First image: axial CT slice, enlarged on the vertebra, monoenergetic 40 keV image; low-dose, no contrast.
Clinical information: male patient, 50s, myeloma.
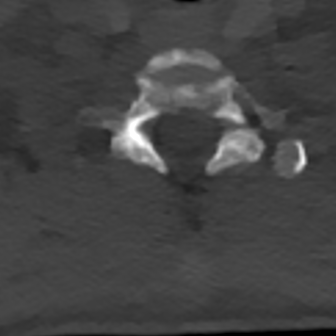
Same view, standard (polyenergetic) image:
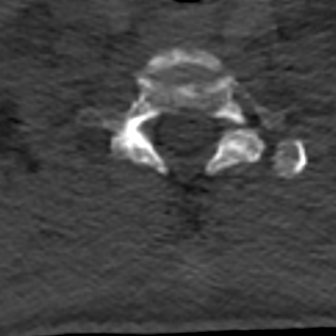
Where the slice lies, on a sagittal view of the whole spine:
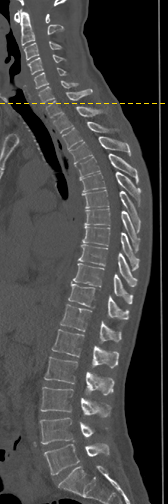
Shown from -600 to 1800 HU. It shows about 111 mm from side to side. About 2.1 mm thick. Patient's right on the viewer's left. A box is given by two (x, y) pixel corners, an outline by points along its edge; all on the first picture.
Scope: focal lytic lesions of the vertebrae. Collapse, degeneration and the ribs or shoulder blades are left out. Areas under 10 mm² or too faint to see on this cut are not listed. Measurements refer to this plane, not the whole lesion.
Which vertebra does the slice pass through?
Levels in the slice: C6, C7 and T1.
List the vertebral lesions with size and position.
- Lytic lesion, 6 x 3 mm, at (205, 101)-(221, 111).